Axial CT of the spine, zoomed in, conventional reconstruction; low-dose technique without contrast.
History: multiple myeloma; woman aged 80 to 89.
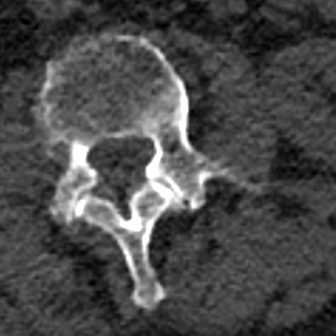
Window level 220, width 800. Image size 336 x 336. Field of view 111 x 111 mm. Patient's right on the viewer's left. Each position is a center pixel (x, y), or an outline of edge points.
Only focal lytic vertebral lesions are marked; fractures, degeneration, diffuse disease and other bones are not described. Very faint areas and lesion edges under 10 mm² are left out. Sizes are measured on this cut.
Region: lumbar spine.
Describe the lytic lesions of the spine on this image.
[{"label": "osteolytic lesion", "size": "0.7 x 0.4 cm", "location": "center (124, 50)"}]